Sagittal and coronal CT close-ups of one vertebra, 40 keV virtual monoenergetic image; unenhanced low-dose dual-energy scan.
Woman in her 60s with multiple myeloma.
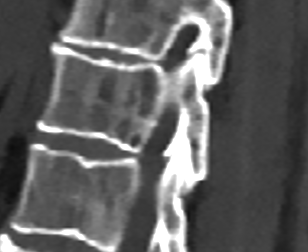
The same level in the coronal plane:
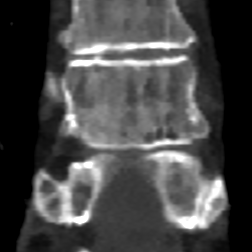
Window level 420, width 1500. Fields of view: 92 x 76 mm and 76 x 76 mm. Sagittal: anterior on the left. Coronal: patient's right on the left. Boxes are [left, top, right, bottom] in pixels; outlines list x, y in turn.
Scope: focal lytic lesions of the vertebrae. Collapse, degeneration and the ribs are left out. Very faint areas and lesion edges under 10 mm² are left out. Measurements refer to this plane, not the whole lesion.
Thoracic spine.
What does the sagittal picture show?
[{"label": "lytic lesion", "size": "9 x 3 mm", "location": "[95, 6, 107, 36]"},
{"label": "lytic lesion", "size": "partly visible", "location": "[128, 0, 151, 11]"},
{"label": "lytic lesion", "size": "15 x 9 mm", "location": "seen as 3 separate areas, of which the first was measured, [124, 68, 156, 117], [92, 76, 115, 129] and outline [128, 119, 130, 126, 127, 132, 140, 136, 135, 145, 118, 136, 118, 126]"}]
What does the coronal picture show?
[{"label": "lytic lesion", "size": "partly visible", "location": "[95, 0, 103, 23]"},
{"label": "lytic lesion", "size": "11 x 5 mm", "location": "[72, 71, 90, 107]"},
{"label": "lytic lesion", "size": "16 x 11 mm", "location": "seen as 2 separate areas, of which the first was measured, [143, 68, 186, 105] and [145, 127, 178, 140]"}]